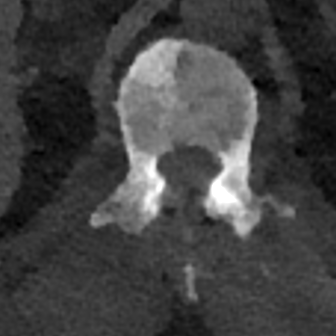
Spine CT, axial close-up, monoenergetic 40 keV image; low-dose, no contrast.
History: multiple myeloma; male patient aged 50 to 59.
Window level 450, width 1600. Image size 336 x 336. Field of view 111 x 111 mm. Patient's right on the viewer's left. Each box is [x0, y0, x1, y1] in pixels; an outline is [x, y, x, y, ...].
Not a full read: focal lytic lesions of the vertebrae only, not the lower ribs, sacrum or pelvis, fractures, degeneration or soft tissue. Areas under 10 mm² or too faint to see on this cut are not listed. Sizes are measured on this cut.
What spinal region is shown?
Region: thoracic and lumbar spine.
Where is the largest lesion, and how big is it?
Focal lytic lesion, 6 x 5 mm, at [177, 51, 193, 68].